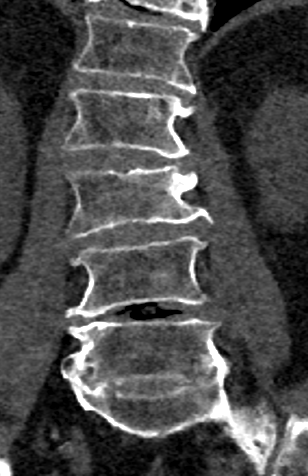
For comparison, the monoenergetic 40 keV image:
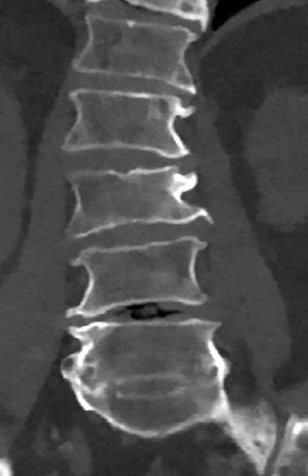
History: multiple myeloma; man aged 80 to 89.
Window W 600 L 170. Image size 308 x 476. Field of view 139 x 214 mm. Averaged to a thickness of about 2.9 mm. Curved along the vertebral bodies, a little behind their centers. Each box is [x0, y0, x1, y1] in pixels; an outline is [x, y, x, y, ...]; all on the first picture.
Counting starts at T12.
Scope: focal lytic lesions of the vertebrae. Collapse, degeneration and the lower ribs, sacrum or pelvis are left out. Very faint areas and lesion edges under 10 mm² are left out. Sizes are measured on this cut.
Top picture: spine CT, coronal reformat, standard (polyenergetic) image; low-dose technique without contrast.
Levels shown: T12 to L5.
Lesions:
[{"label": "lytic lesion", "size": "0.4 x 0.3 cm", "location": "[182, 3, 190, 10]"},
{"label": "lytic lesion", "size": "1.8 x 1.0 cm", "location": "outline [109, 31, 120, 33, 121, 39, 118, 44, 108, 46, 105, 54, 108, 59, 108, 65, 107, 67, 101, 67, 101, 60, 96, 53, 96, 45, 102, 42, 98, 38, 102, 33, 105, 33, 109, 41, 113, 38, 113, 35, 109, 33]"},
{"label": "lytic lesion", "size": "0.9 x 0.6 cm", "location": "[79, 185, 93, 204]"},
{"label": "lytic lesion", "size": "1.3 x 0.6 cm", "location": "[174, 253, 188, 282]"},
{"label": "lytic lesion", "size": "0.4 x 0.3 cm", "location": "[63, 358, 71, 366]"}]